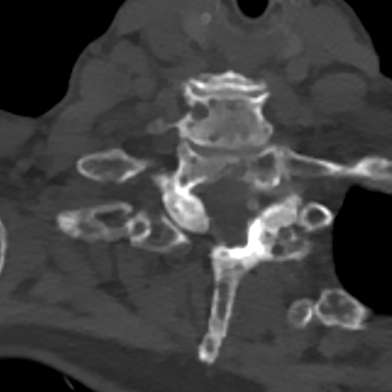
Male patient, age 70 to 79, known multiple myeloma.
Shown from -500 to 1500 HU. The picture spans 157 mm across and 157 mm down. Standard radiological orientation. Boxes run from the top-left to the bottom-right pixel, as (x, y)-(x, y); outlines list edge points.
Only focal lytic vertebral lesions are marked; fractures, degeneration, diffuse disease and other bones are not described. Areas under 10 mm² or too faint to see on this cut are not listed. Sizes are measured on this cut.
Axial CT slice, enlarged on the vertebra, 40 keV virtual monoenergetic image; non-contrast, dual-layer spectral CT.
The slice lies in the cervical and thoracic spine.
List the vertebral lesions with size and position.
| Finding | Size | Location |
|---|---|---|
| lytic lesion | 8 mm | (189, 103)-(208, 119) |
| lytic lesion | 8 mm | (256, 154)-(274, 170) |